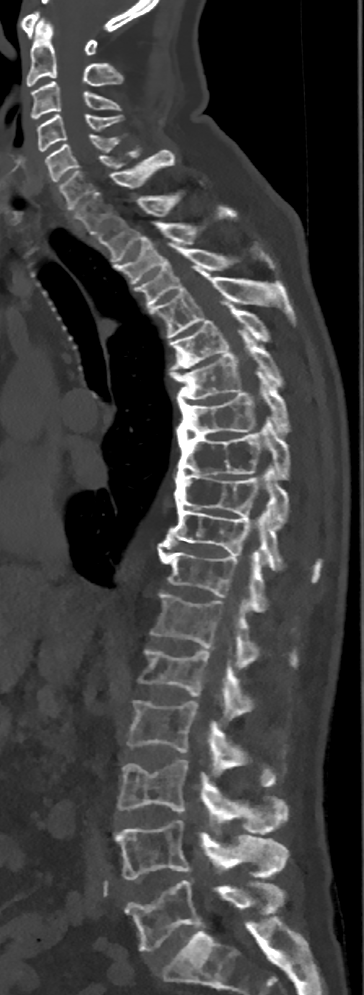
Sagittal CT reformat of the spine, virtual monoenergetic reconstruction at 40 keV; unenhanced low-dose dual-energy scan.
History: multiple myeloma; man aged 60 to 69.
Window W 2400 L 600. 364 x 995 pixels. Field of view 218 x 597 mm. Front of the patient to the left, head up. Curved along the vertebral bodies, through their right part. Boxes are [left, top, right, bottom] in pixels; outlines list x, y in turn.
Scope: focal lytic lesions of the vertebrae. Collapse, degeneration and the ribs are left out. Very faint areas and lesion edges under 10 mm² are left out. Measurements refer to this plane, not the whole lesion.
Vertebrae in view: C1 to L5.
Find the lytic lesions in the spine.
Lytic lesion, 12 x 6 mm, at [35, 49, 49, 65].
Lytic lesion, 9 x 4 mm, seen as 2 separate areas, of which the first was measured, [52, 125, 62, 136] and [42, 128, 48, 133].
Lytic lesion, 6 x 4 mm, at [97, 206, 104, 213].
Lytic lesion, 9 x 5 mm, at [104, 230, 115, 240].
Lytic lesion, 6 x 3 mm, at [162, 274, 170, 281].
Lytic lesion, 12 x 6 mm, at [175, 304, 186, 323].
Lytic lesion, 10 x 6 mm, at [195, 335, 205, 350].
Lytic lesion, 10 x 5 mm, at [213, 366, 221, 382].
Lytic lesion, 28 x 12 mm, outline [241, 403, 244, 407, 243, 412, 236, 413, 233, 417, 233, 422, 229, 426, 218, 426, 214, 418, 211, 420, 211, 425, 202, 425, 200, 423, 200, 416, 208, 412, 214, 415, 218, 409, 225, 407, 229, 407, 233, 411, 236, 411, 237, 409, 234, 406, 235, 404].
Lytic lesion, 36 x 17 mm, outline [239, 442, 246, 442, 252, 447, 249, 451, 251, 455, 248, 461, 250, 467, 247, 469, 231, 465, 228, 459, 223, 460, 224, 470, 211, 466, 199, 467, 195, 460, 195, 454, 203, 444, 210, 445, 211, 449, 214, 449, 216, 445, 221, 445, 225, 455, 228, 456, 229, 445].
Lytic lesion, 22 x 15 mm, seen as 3 separate areas, of which the first was measured, outline [193, 480, 205, 480, 209, 483, 220, 484, 220, 497, 217, 502, 212, 504, 199, 504, 189, 501, 191, 496, 188, 493, 188, 489], [231, 485, 252, 505] and [227, 486, 231, 496].
Lytic lesion, 19 x 12 mm, seen as 3 separate areas, of which the first was measured, [203, 518, 226, 540], [187, 516, 197, 538] and [226, 525, 232, 530].
Lytic lesion, 18 x 11 mm, seen as 2 separate areas, of which the first was measured, [198, 562, 226, 580] and [178, 558, 193, 580].
Lytic lesion, 6 x 5 mm, at [207, 608, 216, 615].
Lytic lesion, 18 x 8 mm, at [144, 658, 166, 679].
Lytic lesion, 12 x 5 mm, at [188, 662, 200, 677].
Lytic lesion, 13 x 5 mm, at [143, 718, 151, 739].
Lytic lesion, 14 x 9 mm, at [169, 710, 184, 732].
Lytic lesion, 7 x 6 mm, seen as 4 separate areas, of which the first was measured, [147, 789, 158, 799], [136, 789, 143, 799], [158, 778, 166, 788] and [128, 772, 135, 779].
Lytic lesion, 21 x 14 mm, seen as 3 separate areas, of which the first was measured, outline [161, 832, 164, 835, 164, 839, 168, 845, 168, 860, 166, 863, 156, 861, 162, 855, 156, 848, 153, 848, 148, 843, 146, 846, 144, 846, 141, 843, 145, 840, 148, 842, 150, 841, 148, 834, 153, 835], [126, 841, 138, 870] and [172, 829, 178, 839].
Lytic lesion, 20 x 15 mm, seen as 2 separate areas, of which the first was measured, [165, 888, 190, 919] and [143, 916, 156, 927].